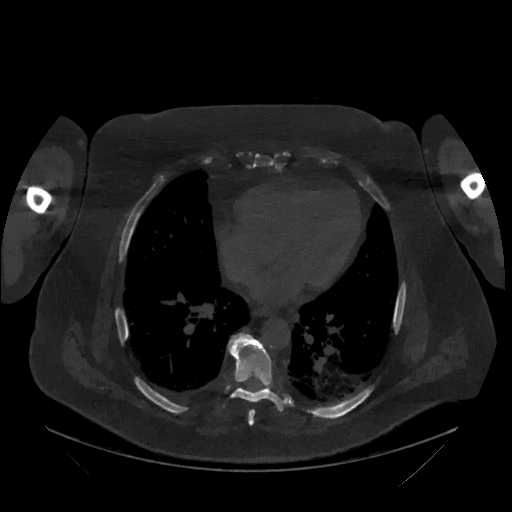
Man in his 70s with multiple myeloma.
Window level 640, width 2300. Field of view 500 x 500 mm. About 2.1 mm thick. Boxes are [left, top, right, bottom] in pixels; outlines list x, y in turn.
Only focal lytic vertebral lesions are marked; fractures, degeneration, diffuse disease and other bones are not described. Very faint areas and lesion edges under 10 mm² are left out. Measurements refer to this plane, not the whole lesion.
Axial CT slice of the trunk, 40 keV virtual monoenergetic image; unenhanced low-dose dual-energy scan.
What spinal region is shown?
Region: thoracic spine.
Vertebra: [229, 334, 287, 410].
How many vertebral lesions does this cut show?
One lytic lesion.
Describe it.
- 17 x 10 mm lytic lesion, at [239, 347, 255, 357].